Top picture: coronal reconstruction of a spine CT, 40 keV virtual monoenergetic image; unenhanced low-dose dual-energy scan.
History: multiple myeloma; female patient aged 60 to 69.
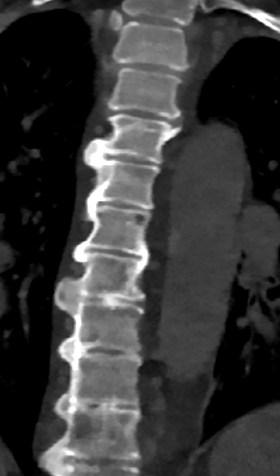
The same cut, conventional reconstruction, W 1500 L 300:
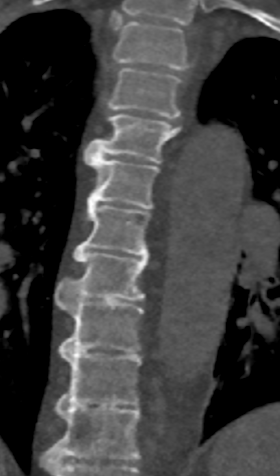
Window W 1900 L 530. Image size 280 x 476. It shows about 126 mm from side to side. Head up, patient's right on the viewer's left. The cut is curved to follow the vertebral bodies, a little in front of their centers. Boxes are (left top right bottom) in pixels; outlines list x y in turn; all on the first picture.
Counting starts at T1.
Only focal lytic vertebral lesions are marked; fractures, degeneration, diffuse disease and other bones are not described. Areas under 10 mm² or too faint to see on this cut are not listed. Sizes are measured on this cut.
Vertebrae in view: T1 to T11.
Recorded lesions:
[{"label": "osteolytic lesion", "size": "partly shown", "location": "(174 0 188 8)"},
{"label": "osteolytic lesion", "size": "11 x 8 mm", "location": "(73 415 91 438)"}]